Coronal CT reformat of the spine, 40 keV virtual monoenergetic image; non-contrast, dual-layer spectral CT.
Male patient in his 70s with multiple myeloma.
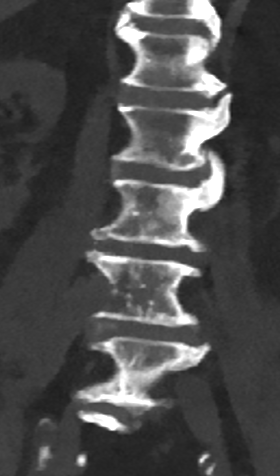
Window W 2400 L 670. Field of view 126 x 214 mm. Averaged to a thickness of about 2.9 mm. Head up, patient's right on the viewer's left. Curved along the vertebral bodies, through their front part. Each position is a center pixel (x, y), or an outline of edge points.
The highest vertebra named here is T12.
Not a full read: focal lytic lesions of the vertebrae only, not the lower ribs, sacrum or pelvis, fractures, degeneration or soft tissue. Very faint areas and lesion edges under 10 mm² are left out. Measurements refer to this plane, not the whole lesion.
Levels shown: T12 to L5.
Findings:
Lytic lesion, 17 by 10 mm, at center (168, 125).
Lytic lesion, 8 by 5 mm, at center (145, 200).
Lytic lesion, 25 by 19 mm, outline (124, 271) (130, 275) (128, 288) (145, 288) (148, 283) (156, 282) (154, 288) (155, 298) (147, 302) (149, 305) (145, 310) (140, 305) (133, 304) (129, 293) (124, 296) (127, 299) (125, 304) (126, 311) (124, 313) (108, 310) (111, 300) (118, 291) (113, 285) (118, 282) (120, 275).